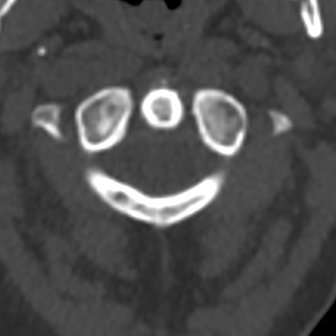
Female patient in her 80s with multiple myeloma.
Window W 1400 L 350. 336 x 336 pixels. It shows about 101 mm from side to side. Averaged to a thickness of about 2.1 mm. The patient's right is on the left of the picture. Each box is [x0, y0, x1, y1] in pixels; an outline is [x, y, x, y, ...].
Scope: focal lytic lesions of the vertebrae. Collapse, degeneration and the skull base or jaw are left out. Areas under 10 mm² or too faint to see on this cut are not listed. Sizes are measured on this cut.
Transverse CT image centered on the spine, conventional reconstruction; unenhanced low-dose dual-energy scan.
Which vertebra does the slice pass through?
Levels in the slice: C1 and C2.
The vertebra's cross-section is at [32, 87, 291, 225].
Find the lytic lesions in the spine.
No focal lytic lesion is marked on this image.